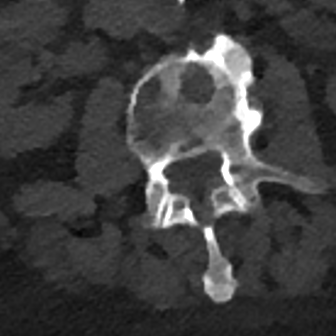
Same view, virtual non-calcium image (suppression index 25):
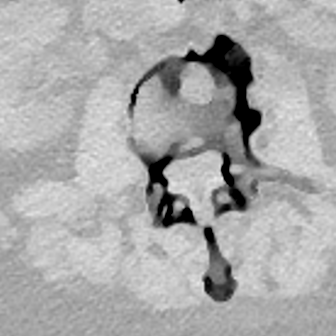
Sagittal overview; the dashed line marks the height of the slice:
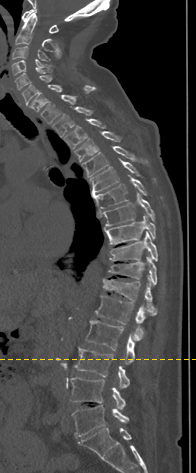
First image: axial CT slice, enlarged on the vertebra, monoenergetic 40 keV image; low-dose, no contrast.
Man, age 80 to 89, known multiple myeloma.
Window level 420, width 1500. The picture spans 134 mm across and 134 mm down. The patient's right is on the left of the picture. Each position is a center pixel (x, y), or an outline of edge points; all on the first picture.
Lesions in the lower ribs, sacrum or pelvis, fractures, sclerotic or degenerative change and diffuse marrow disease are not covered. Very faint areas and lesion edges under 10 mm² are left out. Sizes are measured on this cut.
The slice cuts parts of L2 and L3.
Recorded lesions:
| Finding | Size | Location |
|---|---|---|
| focal lytic lesion | 26 x 8 mm | outline (151, 77) (159, 79) (159, 92) (154, 102) (146, 103) (142, 108) (145, 112) (145, 124) (149, 131) (147, 136) (142, 139) (139, 136) (145, 128) (138, 114) (134, 112) (134, 109) (138, 102) (138, 94) (141, 87) |
| focal lytic lesion | 16 x 14 mm | center (197, 84) |